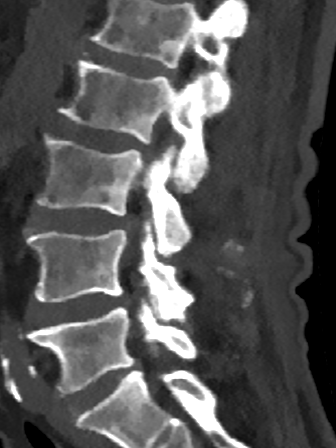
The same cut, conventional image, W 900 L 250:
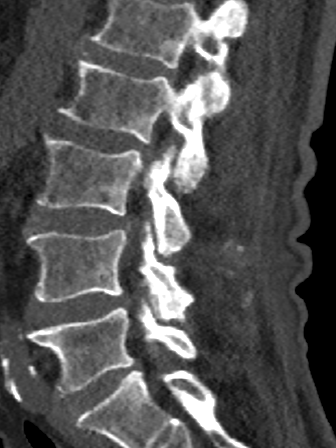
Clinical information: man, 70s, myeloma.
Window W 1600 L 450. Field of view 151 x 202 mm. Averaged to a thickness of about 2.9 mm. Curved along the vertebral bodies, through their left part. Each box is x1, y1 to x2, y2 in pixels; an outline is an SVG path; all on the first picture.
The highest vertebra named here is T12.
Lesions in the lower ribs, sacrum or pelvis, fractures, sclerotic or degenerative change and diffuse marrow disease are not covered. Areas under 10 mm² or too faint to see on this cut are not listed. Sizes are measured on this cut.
Top picture: sagittal CT reformat of the spine, virtual monoenergetic reconstruction at 40 keV; non-contrast, dual-layer spectral CT.
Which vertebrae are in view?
The image shows T12 to L5.
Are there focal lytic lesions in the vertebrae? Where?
9 by 6 mm osteolytic lesion, at x1=107 y1=25 x2=122 y2=42.
9 by 6 mm osteolytic lesion, at x1=76 y1=105 x2=90 y2=120.